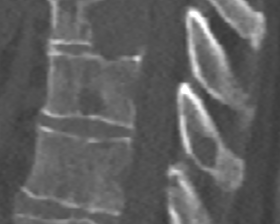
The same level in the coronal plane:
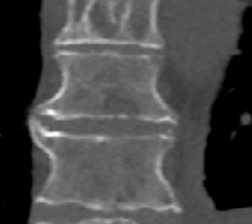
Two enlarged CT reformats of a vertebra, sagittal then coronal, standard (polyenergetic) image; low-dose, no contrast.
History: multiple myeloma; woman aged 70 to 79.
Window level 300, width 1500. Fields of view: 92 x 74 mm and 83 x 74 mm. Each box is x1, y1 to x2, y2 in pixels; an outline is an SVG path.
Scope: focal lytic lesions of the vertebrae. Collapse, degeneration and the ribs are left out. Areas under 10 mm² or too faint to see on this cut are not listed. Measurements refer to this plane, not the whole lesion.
Region: thoracic spine.
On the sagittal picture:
- Partly shown lytic lesion, in 2 parts, x1=86 y1=0 x2=159 y2=40 and x1=59 y1=0 x2=76 y2=17; about 50 HU inside.
- 10 by 8 mm lytic lesion, at x1=80 y1=88 x2=104 y2=114; about 30 HU inside.
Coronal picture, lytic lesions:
12 by 6 mm lytic lesion, in 3 parts (size of the first), x1=91 y1=4 x2=114 y2=36, x1=130 y1=8 x2=146 y2=37 and x1=73 y1=0 x2=84 y2=16; about 50 HU inside.
5 by 4 mm lytic lesion, at x1=74 y1=86 x2=87 y2=99.
12 by 9 mm lytic lesion, at x1=103 y1=88 x2=138 y2=116; about 40 HU inside.
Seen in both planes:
Sagittal x1=80 y1=88 x2=104 y2=114 matches coronal x1=103 y1=88 x2=138 y2=116; AP 8 mm, transverse 12 mm, craniocaudal 9 mm.